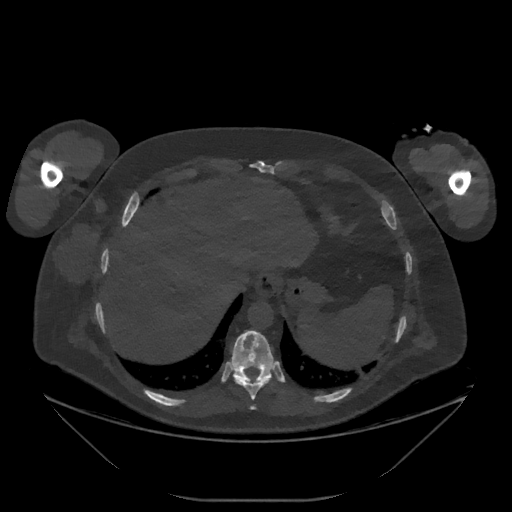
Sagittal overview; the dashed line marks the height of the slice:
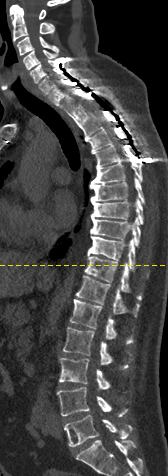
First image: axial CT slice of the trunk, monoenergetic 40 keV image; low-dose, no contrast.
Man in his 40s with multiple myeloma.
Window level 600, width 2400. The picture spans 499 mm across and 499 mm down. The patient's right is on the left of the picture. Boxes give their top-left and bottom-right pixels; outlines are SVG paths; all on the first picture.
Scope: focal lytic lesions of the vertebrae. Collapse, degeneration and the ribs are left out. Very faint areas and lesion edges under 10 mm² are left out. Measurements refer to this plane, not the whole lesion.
Levels in the slice: T10 and T11.
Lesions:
Focal lytic lesion, 1.5 x 0.9 cm, at x1=243 y1=335 x2=253 y2=348.
Total: one focal lytic lesion.